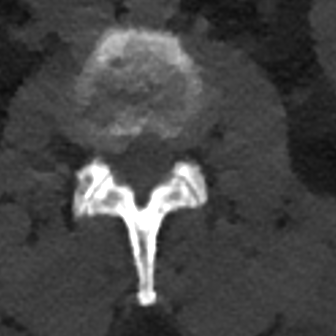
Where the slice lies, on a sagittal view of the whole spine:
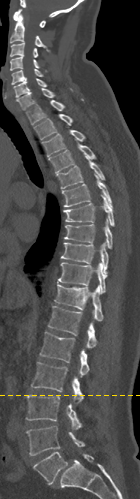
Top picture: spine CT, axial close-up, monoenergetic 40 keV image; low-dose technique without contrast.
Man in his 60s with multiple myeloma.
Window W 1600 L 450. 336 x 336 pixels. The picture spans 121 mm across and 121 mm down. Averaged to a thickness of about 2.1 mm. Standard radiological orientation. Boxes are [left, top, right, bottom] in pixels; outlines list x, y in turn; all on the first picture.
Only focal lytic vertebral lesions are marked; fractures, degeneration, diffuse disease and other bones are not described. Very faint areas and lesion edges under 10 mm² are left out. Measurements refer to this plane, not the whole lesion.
Levels in the slice: L2 and L3.
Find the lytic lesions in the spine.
No lytic lesion is recorded on this cut.